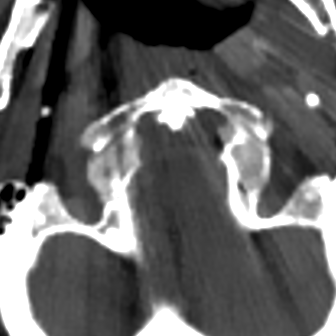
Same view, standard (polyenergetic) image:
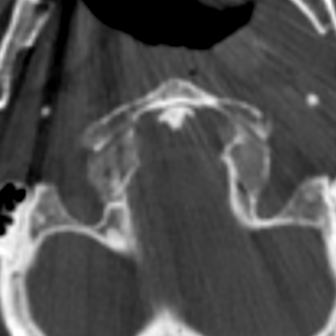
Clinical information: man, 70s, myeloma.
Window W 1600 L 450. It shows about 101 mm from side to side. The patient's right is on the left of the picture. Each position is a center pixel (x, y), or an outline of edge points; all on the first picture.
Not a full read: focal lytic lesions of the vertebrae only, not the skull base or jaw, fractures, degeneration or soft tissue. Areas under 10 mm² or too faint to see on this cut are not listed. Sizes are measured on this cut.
Top picture: axial CT slice, enlarged on the vertebra, monoenergetic 40 keV image; low-dose technique without contrast.
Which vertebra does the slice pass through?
The slice cuts parts of C1 and C2.
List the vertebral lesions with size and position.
No lytic lesion is recorded on this cut.